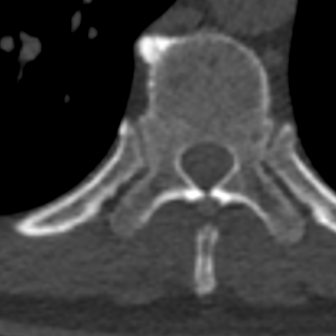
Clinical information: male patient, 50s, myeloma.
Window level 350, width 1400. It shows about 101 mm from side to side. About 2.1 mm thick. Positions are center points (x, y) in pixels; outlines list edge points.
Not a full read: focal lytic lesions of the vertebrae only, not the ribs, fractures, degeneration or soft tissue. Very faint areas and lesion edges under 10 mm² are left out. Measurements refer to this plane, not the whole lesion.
Axial CT of the spine, zoomed in, conventional image; low-dose, no contrast.
Thoracic spine.
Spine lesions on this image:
6 x 4 mm focal lytic lesion, at center (177, 80).
12 x 5 mm focal lytic lesion, outline (251, 172) (262, 181) (263, 188) (271, 196) (271, 208) (264, 208) (248, 189).